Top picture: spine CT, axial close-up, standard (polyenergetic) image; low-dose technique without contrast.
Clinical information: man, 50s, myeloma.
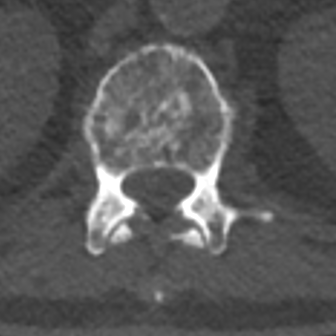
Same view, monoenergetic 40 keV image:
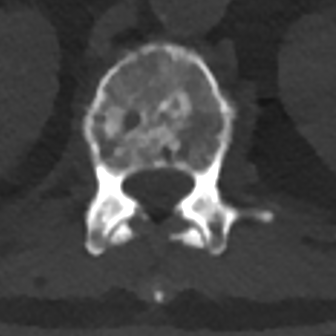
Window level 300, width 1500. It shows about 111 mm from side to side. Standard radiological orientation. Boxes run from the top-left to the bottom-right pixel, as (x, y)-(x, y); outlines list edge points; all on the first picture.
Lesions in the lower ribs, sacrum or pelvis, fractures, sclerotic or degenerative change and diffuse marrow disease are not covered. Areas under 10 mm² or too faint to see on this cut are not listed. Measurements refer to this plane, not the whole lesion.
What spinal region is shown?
Region: thoracic and lumbar spine.
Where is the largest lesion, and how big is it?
19 mm lytic lesion, outline (196, 110) (213, 113) (216, 120) (222, 119) (222, 128) (214, 134) (217, 147) (208, 152) (203, 143) (192, 147) (186, 158) (180, 158) (177, 154) (180, 148) (180, 132) (189, 125) (187, 119); mean about 90 HU.
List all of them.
10 mm lytic lesion, outline (98, 127) (103, 129) (106, 138) (119, 140) (118, 146) (104, 157) (100, 154) (100, 147) (94, 133); mean about 100 HU.
14 mm lytic lesion, outline (150, 52) (156, 53) (155, 74) (150, 74) (140, 68) (131, 68) (126, 74) (120, 73) (121, 67) (136, 63) (141, 55); mean about 60 HU.
5 mm lytic lesion, at (160, 147)-(171, 160).
19 mm lytic lesion, outline (196, 110) (213, 113) (216, 120) (222, 119) (222, 128) (214, 134) (217, 147) (208, 152) (203, 143) (192, 147) (186, 158) (180, 158) (177, 154) (180, 148) (180, 132) (189, 125) (187, 119); mean about 90 HU.